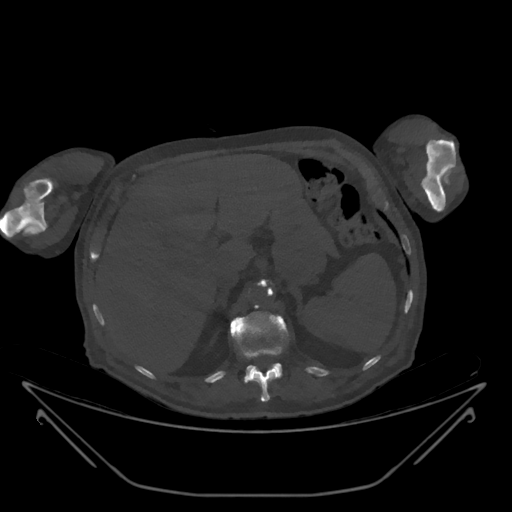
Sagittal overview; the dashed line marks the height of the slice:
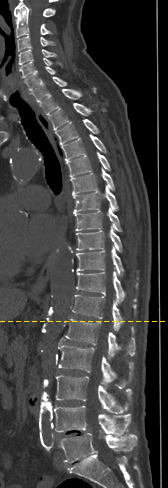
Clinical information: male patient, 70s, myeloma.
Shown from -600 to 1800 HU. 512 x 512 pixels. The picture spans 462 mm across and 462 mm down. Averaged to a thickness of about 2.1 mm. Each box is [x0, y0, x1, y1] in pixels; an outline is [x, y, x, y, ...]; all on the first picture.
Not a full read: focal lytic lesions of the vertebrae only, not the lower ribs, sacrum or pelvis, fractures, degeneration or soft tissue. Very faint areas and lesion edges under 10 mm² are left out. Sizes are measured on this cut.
Top picture: transverse CT image of the body, 40 keV virtual monoenergetic image; low-dose technique without contrast.
Levels in the slice: T12 and L1.
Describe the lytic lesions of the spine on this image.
No lytic lesion was outlined on this cut.